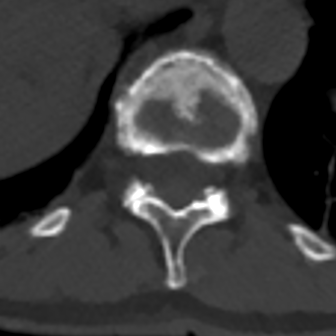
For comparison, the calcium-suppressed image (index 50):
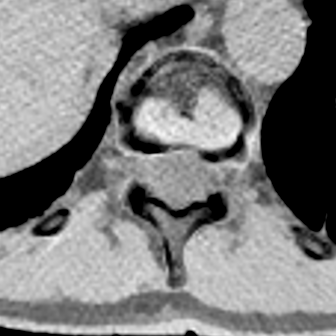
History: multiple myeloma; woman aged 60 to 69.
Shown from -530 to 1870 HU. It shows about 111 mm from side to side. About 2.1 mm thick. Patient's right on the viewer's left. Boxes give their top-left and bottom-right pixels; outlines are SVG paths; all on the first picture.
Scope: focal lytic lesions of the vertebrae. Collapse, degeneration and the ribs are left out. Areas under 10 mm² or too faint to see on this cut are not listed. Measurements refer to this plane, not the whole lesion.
Top picture: axial CT slice, enlarged on the vertebra, monoenergetic 40 keV image; non-contrast, dual-layer spectral CT.
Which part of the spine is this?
Region: thoracic spine.
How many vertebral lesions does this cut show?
No lytic lesion is recorded on this cut.